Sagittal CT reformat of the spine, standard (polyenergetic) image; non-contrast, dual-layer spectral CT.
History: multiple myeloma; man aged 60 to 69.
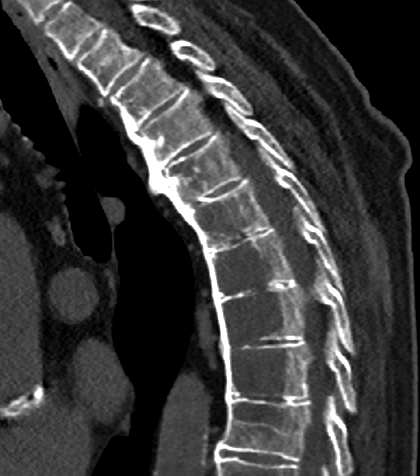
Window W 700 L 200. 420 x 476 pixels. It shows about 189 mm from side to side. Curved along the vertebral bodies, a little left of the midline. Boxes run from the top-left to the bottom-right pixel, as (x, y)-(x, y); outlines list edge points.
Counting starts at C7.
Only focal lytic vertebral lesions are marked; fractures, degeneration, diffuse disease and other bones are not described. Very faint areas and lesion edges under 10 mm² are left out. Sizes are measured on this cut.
The image shows C7 to T11.
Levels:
C7: (17, 0)-(61, 22); T1: (45, 2)-(100, 60); T2: (77, 4)-(179, 94); T3: (110, 41)-(213, 134); T4: (130, 71)-(252, 181); T5: (151, 104)-(290, 212); T6: (183, 153)-(319, 248); T7: (203, 208)-(341, 297); T8: (215, 241)-(352, 351); T9: (221, 330)-(356, 411); T10: (214, 398)-(354, 475); T11: (216, 458)-(298, 475)
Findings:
| Finding | Size | Location |
|---|---|---|
| focal osteolytic lesion | 11 x 8 mm | (171, 160)-(194, 177) |
| focal osteolytic lesion | 45 x 26 mm | outline (247, 241) (260, 257) (267, 258) (265, 290) (276, 295) (283, 324) (258, 339) (230, 339) (225, 303) (256, 292) (222, 292) (216, 258) (218, 252) |
| focal osteolytic lesion | 30 x 21 mm | outline (267, 348) (285, 349) (287, 378) (281, 394) (243, 395) (234, 383) (231, 351) |
| focal osteolytic lesion | 22 x 9 mm | (234, 403)-(280, 424) |
| focal osteolytic lesion | partly shown | (231, 464)-(278, 475) |